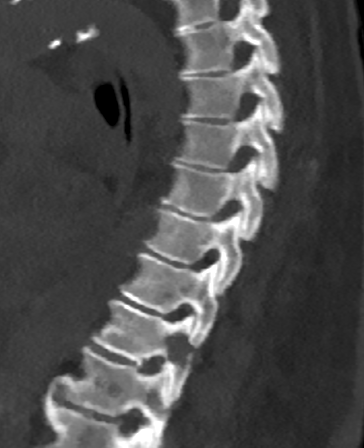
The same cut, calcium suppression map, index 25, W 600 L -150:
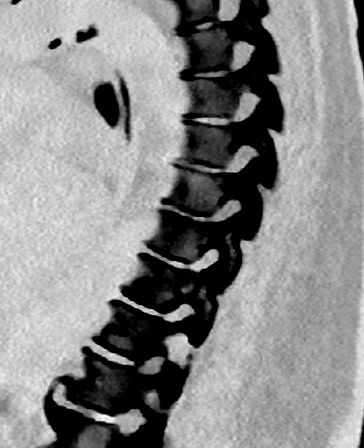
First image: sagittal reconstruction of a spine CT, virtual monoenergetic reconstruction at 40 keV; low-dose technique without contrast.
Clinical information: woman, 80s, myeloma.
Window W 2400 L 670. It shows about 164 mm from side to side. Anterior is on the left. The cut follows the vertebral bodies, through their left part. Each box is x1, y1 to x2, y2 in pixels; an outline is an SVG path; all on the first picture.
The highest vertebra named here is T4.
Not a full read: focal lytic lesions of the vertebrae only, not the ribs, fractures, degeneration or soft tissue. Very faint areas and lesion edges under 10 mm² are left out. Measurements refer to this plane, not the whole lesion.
Vertebrae in view: T4 to L1.
Findings:
| Finding | Size | Location |
|---|---|---|
| focal lytic lesion | 16 mm | outline M178 332L187 337L188 343L197 351L189 352L185 356L183 366H180L179 362L170 360L168 348L163 342L168 336L176 335Z |